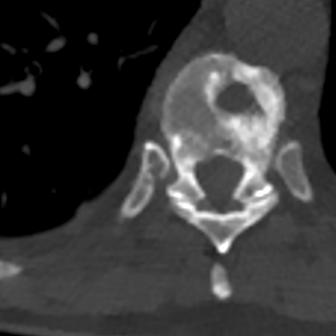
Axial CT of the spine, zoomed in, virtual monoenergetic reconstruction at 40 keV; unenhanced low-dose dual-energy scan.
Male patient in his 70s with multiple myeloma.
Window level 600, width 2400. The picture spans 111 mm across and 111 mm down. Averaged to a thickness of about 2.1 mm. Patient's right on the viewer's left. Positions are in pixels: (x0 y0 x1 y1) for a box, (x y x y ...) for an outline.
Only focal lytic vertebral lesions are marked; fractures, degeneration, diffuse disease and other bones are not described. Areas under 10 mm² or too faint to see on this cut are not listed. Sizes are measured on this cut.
The slice lies in the thoracic spine.
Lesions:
No focal lytic lesion is marked on this image.